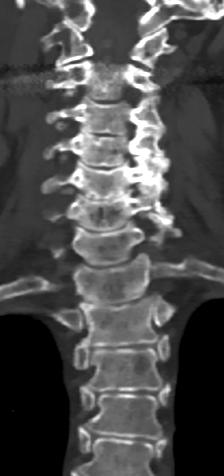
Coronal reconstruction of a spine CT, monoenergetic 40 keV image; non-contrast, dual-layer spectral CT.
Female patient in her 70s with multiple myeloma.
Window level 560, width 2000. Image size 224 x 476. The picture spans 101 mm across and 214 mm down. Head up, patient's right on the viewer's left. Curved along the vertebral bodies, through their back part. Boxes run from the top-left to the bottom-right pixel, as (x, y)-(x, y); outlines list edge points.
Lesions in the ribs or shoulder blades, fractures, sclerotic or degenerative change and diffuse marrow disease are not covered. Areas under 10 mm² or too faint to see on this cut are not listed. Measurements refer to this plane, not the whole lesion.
The image shows C1 to T5.
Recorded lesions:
Lytic lesion, 10 mm, at (56, 29)-(70, 50). 8 mm lytic lesion, at (96, 208)-(102, 224). 8 mm lytic lesion, at (134, 357)-(147, 373).
In all, three lytic lesions on this image. Largest: 10 mm.